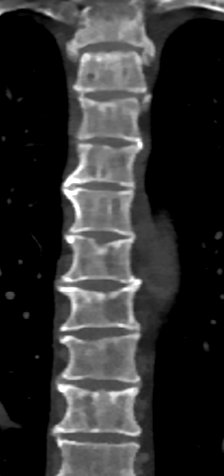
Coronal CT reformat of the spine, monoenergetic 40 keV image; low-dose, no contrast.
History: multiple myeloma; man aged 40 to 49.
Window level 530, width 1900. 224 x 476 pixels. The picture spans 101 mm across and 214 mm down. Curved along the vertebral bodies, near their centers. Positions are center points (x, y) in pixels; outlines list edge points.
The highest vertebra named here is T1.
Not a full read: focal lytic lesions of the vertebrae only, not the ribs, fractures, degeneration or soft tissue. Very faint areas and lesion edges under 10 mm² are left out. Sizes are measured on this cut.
Vertebrae in view: T1 to T10.
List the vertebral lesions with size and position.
- Osteolytic lesion, 6 x 5 mm, at center (118, 160).
- Osteolytic lesion, 10 x 5 mm, at center (118, 209).
- Osteolytic lesion, 5 x 3 mm, at center (84, 263).
- Osteolytic lesion, 10 x 4 mm, at center (108, 259).
- Osteolytic lesion, 11 x 8 mm, at center (114, 309).
- Osteolytic lesion, 14 x 5 mm, at center (90, 410).